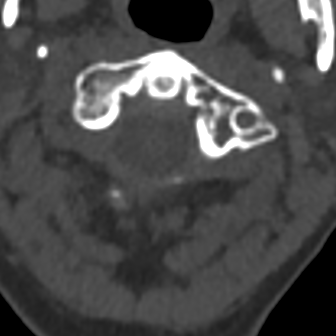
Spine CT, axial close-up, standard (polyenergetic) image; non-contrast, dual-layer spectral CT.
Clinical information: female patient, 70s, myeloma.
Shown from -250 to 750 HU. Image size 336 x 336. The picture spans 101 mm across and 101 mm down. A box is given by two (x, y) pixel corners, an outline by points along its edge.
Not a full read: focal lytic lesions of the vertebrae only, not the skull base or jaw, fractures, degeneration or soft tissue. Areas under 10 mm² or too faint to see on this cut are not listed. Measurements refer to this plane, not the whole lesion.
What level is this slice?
Levels in the slice: C1 and C2.
The vertebra's cross-section is at (73, 50)-(277, 157).
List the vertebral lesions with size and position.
- 6 by 3 mm focal lytic lesion, at (217, 122)-(228, 141).